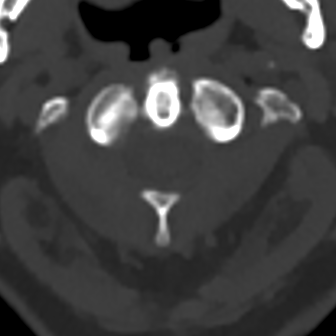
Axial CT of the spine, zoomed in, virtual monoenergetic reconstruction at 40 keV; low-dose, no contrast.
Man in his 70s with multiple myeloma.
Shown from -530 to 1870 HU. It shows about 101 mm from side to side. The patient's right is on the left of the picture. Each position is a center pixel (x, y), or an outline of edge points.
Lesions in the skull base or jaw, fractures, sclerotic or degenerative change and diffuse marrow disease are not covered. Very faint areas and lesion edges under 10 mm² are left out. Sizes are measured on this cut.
Levels in the slice: C1 and C2.
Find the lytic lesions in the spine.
No lytic lesion was outlined on this cut.